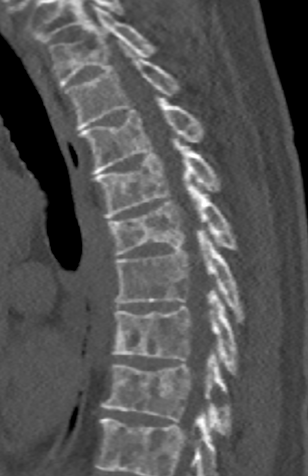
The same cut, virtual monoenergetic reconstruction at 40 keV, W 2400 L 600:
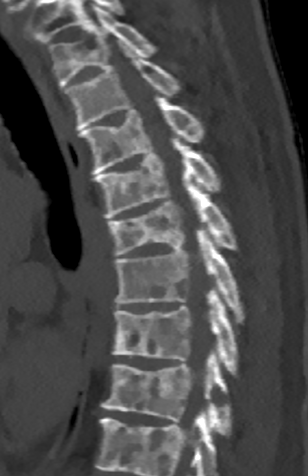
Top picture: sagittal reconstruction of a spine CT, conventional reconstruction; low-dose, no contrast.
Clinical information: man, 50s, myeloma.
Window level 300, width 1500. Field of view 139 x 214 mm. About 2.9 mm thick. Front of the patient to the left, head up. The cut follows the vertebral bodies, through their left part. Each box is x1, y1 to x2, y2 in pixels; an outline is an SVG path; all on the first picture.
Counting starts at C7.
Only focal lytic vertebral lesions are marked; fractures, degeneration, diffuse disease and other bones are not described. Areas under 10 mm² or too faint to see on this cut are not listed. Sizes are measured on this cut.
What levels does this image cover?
Vertebrae in view: C7 to T10.
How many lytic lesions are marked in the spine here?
15 lytic lesions.
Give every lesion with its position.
- 18 by 9 mm lytic lesion, in 2 parts (size of the first), x1=59 y1=28 x2=96 y2=49 and x1=46 y1=17 x2=70 y2=31; mean about 30 HU.
- 8 by 5 mm lytic lesion, at x1=54 y1=45 x2=67 y2=59.
- 10 by 7 mm lytic lesion, at x1=103 y1=142 x2=120 y2=161.
- 6 by 3 mm lytic lesion, at x1=129 y1=126 x2=139 y2=136.
- 5 by 3 mm lytic lesion, at x1=130 y1=183 x2=137 y2=193.
- 7 by 4 mm lytic lesion, at x1=122 y1=231 x2=133 y2=245.
- 8 by 6 mm lytic lesion, at x1=152 y1=216 x2=169 y2=229.
- 11 by 6 mm lytic lesion, at x1=143 y1=285 x2=166 y2=297; mean about 100 HU.
- 7 by 5 mm lytic lesion, at x1=174 y1=281 x2=185 y2=296.
- 8 by 4 mm lytic lesion, at x1=128 y1=330 x2=138 y2=346.
- 7 by 4 mm lytic lesion, at x1=147 y1=339 x2=155 y2=353.
- 8 by 6 mm lytic lesion, at x1=158 y1=319 x2=172 y2=334.
- 10 by 7 mm lytic lesion, in 3 parts (size of the first), x1=122 y1=393 x2=143 y2=409, x1=149 y1=378 x2=157 y2=398 and x1=132 y1=375 x2=141 y2=382.
- 9 by 7 mm lytic lesion, at x1=212 y1=387 x2=226 y2=406; mean about 20 HU.
- 13 by 6 mm lytic lesion, in 3 parts (size of the first), x1=119 y1=444 x2=142 y2=465, x1=149 y1=429 x2=166 y2=450 and x1=158 y1=454 x2=168 y2=475; mean about 80 HU.